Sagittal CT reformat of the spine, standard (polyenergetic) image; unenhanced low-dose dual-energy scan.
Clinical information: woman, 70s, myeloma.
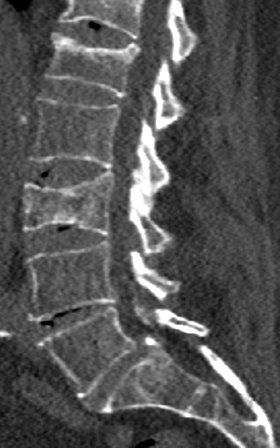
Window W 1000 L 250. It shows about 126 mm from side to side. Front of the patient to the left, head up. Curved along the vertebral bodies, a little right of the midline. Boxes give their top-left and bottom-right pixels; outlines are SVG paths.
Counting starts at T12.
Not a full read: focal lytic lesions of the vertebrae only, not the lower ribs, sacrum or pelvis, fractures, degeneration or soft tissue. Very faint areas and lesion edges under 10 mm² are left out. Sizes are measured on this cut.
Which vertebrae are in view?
Levels shown: T12 to L5.
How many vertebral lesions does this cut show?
Two lytic lesions.
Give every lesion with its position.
0.6 x 0.2 cm lytic lesion, at x1=31 y1=213 x2=36 y2=225.
0.6 x 0.4 cm lytic lesion, at x1=111 y1=333 x2=120 y2=344.